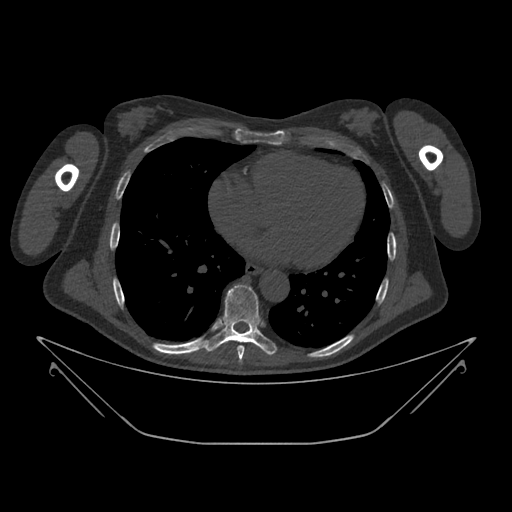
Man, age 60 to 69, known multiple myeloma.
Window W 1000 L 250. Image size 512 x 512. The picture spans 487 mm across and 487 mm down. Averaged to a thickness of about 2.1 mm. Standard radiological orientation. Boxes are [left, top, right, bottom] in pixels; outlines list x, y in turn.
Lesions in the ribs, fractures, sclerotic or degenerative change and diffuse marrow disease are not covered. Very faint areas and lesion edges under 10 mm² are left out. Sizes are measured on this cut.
Axial CT slice of the trunk, conventional image; low-dose, no contrast.
Region: thoracic spine.
Vertebra: [206, 285, 275, 353].
Findings:
No focal lytic lesion is marked on this image.